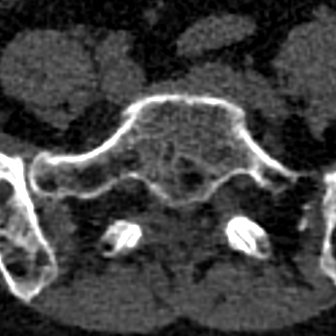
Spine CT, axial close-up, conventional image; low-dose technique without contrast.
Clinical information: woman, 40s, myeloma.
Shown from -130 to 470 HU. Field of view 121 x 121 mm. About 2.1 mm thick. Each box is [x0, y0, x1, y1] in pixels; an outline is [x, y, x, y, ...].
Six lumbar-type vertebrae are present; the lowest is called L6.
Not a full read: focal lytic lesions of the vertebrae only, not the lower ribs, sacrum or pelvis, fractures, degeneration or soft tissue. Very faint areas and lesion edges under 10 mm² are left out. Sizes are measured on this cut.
Lumbar spine.
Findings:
Focal osteolytic lesion, 17 mm, outline [111, 159, 121, 163, 118, 175, 108, 173, 105, 180, 97, 186, 83, 186, 79, 182, 78, 174, 91, 166, 107, 168]; mean about -50 HU. Focal osteolytic lesion, 8 mm, at [180, 171, 203, 192]; mean about -90 HU.
In all, two focal osteolytic lesions on this image. Largest: 17 mm.